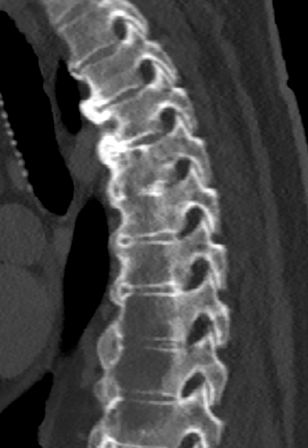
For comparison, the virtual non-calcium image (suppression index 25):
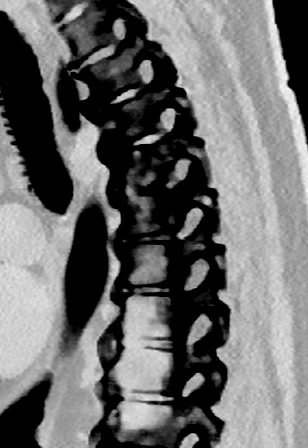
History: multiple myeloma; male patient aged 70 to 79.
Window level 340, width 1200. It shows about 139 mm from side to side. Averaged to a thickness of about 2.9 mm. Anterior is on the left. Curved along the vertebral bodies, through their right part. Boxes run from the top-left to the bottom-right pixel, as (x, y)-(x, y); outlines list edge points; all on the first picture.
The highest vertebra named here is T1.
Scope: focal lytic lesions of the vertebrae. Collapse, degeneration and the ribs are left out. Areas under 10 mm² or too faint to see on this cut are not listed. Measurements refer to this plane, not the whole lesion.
Top picture: sagittal CT reformat of the spine, monoenergetic 80 keV image; unenhanced low-dose dual-energy scan.
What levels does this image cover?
The image shows T1 to T10.
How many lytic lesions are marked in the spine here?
Five osteolytic lesions.
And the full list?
Osteolytic lesion, 0.8 x 0.5 cm, at (137, 175)-(155, 185).
Osteolytic lesion, 1.4 x 0.6 cm, at (132, 257)-(152, 282).
Osteolytic lesion, 2.3 x 1.9 cm, outline (131, 297) (140, 299) (151, 297) (150, 300) (155, 305) (157, 322) (151, 320) (149, 323) (163, 326) (166, 330) (165, 335) (144, 335) (139, 338) (139, 341) (125, 340) (123, 315) (125, 305).
Osteolytic lesion, 2.6 x 2.0 cm, outline (128, 346) (141, 346) (147, 350) (167, 354) (168, 368) (161, 377) (158, 388) (125, 388) (119, 385) (114, 370).
Osteolytic lesion, 1.9 x 1.4 cm, at (115, 402)-(155, 432).